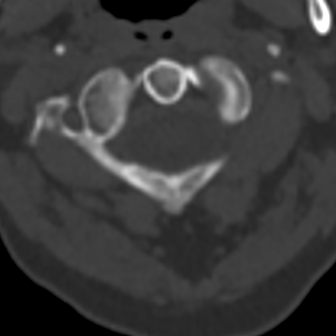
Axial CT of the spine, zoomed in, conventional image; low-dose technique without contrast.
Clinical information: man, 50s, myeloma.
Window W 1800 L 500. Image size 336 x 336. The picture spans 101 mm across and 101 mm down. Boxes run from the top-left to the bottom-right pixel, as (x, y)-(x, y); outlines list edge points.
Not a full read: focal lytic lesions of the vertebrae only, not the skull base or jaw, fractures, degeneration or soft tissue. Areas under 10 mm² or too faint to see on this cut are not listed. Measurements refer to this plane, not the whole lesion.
Levels in the slice: C1 and C2.
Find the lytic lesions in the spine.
No lytic lesion is recorded on this cut.